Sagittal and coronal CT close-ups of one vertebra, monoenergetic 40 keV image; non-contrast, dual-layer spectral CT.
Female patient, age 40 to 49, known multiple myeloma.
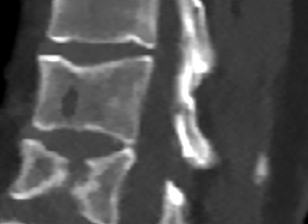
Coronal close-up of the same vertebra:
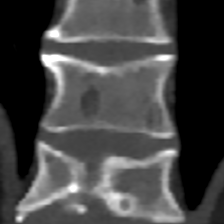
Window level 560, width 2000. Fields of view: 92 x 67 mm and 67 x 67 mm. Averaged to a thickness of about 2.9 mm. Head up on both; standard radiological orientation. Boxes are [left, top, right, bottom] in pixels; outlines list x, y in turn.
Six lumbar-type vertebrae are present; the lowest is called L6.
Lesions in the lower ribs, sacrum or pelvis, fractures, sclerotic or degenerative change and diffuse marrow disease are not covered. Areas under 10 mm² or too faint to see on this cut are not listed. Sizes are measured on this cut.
Thoracic and lumbar spine.
The pictures are centered on T12. Neighbors in view: T11 and L1.
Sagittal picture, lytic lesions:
- 10 x 5 mm lytic lesion, at [60, 86, 77, 119].
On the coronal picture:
9 x 6 mm lytic lesion, at [81, 86, 99, 116].
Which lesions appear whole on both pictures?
Sagittal [60, 86, 77, 119] matches coronal [81, 86, 99, 116]; AP 5 mm, transverse 6 mm, craniocaudal 10 mm.